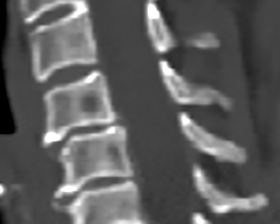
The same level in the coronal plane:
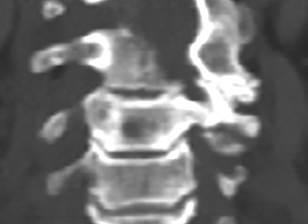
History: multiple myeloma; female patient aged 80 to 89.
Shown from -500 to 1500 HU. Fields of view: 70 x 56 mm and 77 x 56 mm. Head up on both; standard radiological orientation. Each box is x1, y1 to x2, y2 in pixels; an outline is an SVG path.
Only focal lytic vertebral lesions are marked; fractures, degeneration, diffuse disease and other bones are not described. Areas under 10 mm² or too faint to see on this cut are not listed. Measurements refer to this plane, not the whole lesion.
Sagittal and coronal CT close-ups of one vertebra, 40 keV virtual monoenergetic image; non-contrast, dual-layer spectral CT.
The pictures show the cervical spine.
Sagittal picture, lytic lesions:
Focal osteolytic lesion, 6 x 4 mm, at x1=81 y1=90 x2=98 y2=111.
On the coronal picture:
Focal osteolytic lesion, 8 x 6 mm, at x1=122 y1=116 x2=154 y2=138.
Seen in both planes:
The lesion at x1=81 y1=90 x2=98 y2=111 (sagittal) is the one at x1=122 y1=116 x2=154 y2=138 (coronal): 4 mm front to back, 8 mm side to side, 6 mm tall.